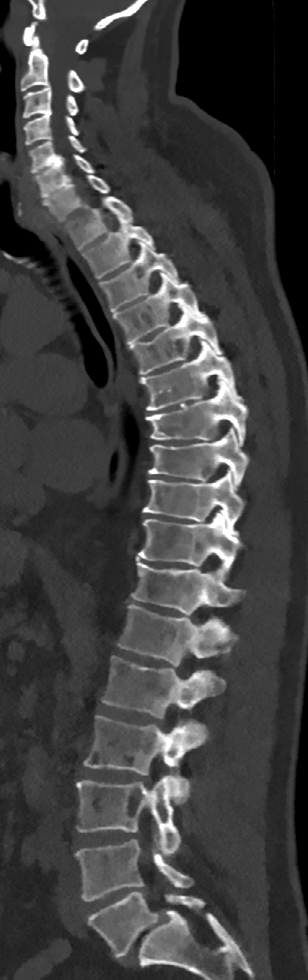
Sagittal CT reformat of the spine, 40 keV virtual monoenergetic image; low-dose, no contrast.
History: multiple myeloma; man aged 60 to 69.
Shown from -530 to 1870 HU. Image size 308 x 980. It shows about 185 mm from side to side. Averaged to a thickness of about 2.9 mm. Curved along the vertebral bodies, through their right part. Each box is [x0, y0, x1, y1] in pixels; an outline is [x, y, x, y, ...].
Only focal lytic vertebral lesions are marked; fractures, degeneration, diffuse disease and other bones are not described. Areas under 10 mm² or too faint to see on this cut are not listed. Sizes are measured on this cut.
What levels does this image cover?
Levels shown: C1 to L5.
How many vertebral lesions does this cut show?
Eleven focal lytic lesions.
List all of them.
- 7 x 4 mm focal lytic lesion, at [137, 267, 143, 278].
- 11 x 4 mm focal lytic lesion, in 2 parts (size of the first), [132, 311, 139, 328] and [142, 312, 151, 325].
- 7 x 5 mm focal lytic lesion, at [147, 345, 157, 352].
- 13 x 8 mm focal lytic lesion, at [166, 339, 183, 355].
- 8 x 3 mm focal lytic lesion, at [156, 492, 161, 504].
- 5 x 5 mm focal lytic lesion, at [195, 544, 202, 551].
- 6 x 5 mm focal lytic lesion, at [147, 587, 155, 596].
- 7 x 5 mm focal lytic lesion, at [91, 752, 98, 762].
- 8 x 6 mm focal lytic lesion, at [124, 755, 133, 765].
- 9 x 5 mm focal lytic lesion, at [92, 797, 100, 811].
- 18 x 7 mm focal lytic lesion, at [127, 788, 139, 817].